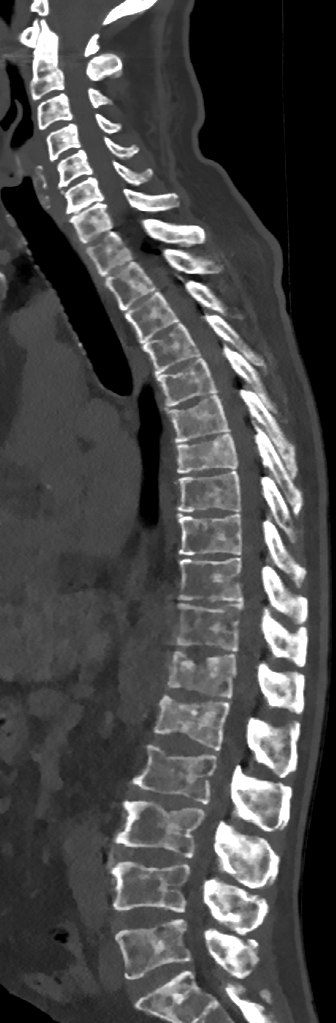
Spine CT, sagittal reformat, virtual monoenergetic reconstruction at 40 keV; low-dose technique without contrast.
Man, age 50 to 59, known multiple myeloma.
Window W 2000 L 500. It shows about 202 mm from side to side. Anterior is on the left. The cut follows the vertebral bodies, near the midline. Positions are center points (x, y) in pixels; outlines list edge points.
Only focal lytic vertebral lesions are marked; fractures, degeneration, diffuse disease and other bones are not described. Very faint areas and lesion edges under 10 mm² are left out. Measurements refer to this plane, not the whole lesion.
Vertebrae in view: C1 to L5.
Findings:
5 x 3 mm focal lytic lesion, at center (41, 74).
6 x 3 mm focal lytic lesion, at center (45, 106).
7 x 4 mm focal lytic lesion, at center (68, 174).
10 x 4 mm focal lytic lesion, at center (76, 197).
9 x 6 mm focal lytic lesion, at center (88, 228).
14 x 6 mm focal lytic lesion, at center (100, 257).
16 x 7 mm focal lytic lesion, in 2 parts (size of the first), center (120, 290) and center (137, 275).
18 x 10 mm focal lytic lesion, in 2 parts (size of the first), center (141, 322) and center (156, 321).
16 x 10 mm focal lytic lesion, at center (163, 354).
20 x 13 mm focal lytic lesion, in 3 parts (size of the first), outline (168, 376) (171, 376) (173, 379) (179, 378) (183, 382) (181, 383) (181, 385) (185, 387) (181, 388) (183, 390) (188, 390) (192, 384) (195, 384) (197, 389) (195, 392) (185, 390) (184, 392) (187, 395) (181, 393) (178, 396) (179, 398) (176, 399) (174, 397) (177, 397) (177, 394) (174, 393) (173, 395) (171, 395) (171, 388) (166, 382) (166, 378), center (204, 385) and center (198, 367).
5 x 3 mm focal lytic lesion, at center (185, 432).
6 x 4 mm focal lytic lesion, at center (212, 424).
17 x 11 mm focal lytic lesion, in 2 parts (size of the first), center (195, 492) and center (220, 484).
14 x 10 mm focal lytic lesion, in 3 parts (size of the first), center (198, 542), center (230, 533) and center (209, 531).
26 x 20 mm focal lytic lesion, outline (207, 564) (211, 565) (212, 570) (208, 578) (213, 585) (220, 589) (220, 591) (212, 592) (208, 596) (184, 592) (188, 576) (185, 572) (185, 566) (199, 565) (203, 567).
23 x 12 mm focal lytic lesion, outline (187, 610) (193, 610) (195, 614) (195, 619) (192, 624) (195, 627) (201, 623) (201, 614) (203, 612) (211, 613) (213, 616) (222, 620) (216, 620) (212, 624) (210, 624) (208, 627) (211, 631) (198, 630) (191, 627) (188, 623) (185, 617) (185, 613).
7 x 4 mm focal lytic lesion, at center (222, 685).
7 x 3 mm focal lytic lesion, at center (219, 713).
6 x 4 mm focal lytic lesion, at center (285, 752).
11 x 6 mm focal lytic lesion, in 3 parts (size of the first), center (153, 780), center (179, 768) and center (159, 759).
4 x 3 mm focal lytic lesion, at center (181, 783).
16 x 10 mm focal lytic lesion, in 2 parts (size of the first), center (198, 787) and center (205, 767).
6 x 4 mm focal lytic lesion, at center (272, 822).
23 x 19 mm focal lytic lesion, in 2 parts (size of the first), outline (148, 807) (153, 807) (155, 809) (157, 813) (156, 815) (160, 820) (156, 823) (156, 827) (163, 829) (163, 835) (158, 840) (142, 840) (137, 837) (130, 837) (138, 833) (131, 831) (138, 827) (133, 824) (140, 818) (140, 813) and center (188, 823).
24 x 12 mm focal lytic lesion, in 2 parts (size of the first), center (173, 886) and center (141, 885).
8 x 6 mm focal lytic lesion, at center (133, 952).
19 x 11 mm focal lytic lesion, at center (173, 942).